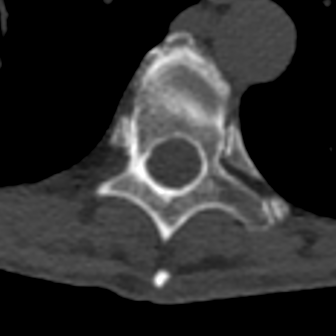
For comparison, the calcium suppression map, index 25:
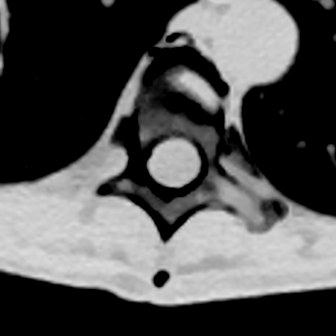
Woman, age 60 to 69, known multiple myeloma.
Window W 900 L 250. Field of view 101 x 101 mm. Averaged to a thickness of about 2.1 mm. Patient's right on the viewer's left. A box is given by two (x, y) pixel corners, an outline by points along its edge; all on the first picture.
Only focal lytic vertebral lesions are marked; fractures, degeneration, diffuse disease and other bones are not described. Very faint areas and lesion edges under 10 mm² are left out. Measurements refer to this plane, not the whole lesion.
First image: transverse CT image centered on the spine, 120 keV virtual monoenergetic image; low-dose, no contrast.
Thoracic spine.
Spine lesions on this image:
No lytic lesion is recorded on this cut.